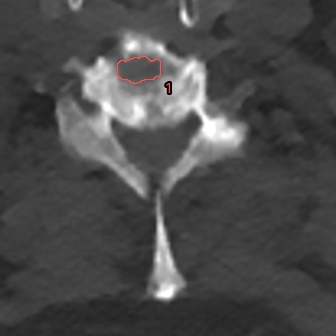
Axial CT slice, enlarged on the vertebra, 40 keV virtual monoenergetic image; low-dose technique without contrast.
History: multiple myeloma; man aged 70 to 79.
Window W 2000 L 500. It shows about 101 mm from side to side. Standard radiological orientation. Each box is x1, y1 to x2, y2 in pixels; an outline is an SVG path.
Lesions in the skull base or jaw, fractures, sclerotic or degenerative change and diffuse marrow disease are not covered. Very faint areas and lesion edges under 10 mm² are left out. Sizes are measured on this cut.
Region: cervical spine.
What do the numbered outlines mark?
1. 1.3 x 0.7 cm lytic lesion, at x1=118 y1=57 x2=159 y2=82.